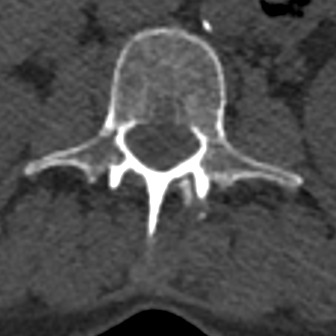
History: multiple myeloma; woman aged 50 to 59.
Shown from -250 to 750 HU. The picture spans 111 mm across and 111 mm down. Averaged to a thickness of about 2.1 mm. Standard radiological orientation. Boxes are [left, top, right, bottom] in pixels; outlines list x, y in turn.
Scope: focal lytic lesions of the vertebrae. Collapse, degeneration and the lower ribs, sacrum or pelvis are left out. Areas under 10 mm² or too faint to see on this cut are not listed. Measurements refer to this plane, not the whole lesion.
Spine CT, axial close-up, conventional image; non-contrast, dual-layer spectral CT.
Region: lumbar spine.
This is L3.
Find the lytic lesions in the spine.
8 x 6 mm focal osteolytic lesion, outline [101, 139, 109, 139, 116, 151, 96, 160, 93, 150].